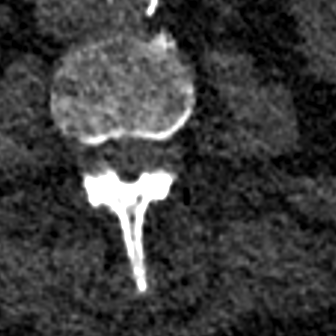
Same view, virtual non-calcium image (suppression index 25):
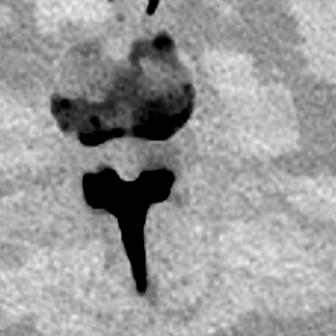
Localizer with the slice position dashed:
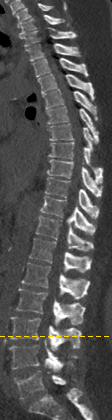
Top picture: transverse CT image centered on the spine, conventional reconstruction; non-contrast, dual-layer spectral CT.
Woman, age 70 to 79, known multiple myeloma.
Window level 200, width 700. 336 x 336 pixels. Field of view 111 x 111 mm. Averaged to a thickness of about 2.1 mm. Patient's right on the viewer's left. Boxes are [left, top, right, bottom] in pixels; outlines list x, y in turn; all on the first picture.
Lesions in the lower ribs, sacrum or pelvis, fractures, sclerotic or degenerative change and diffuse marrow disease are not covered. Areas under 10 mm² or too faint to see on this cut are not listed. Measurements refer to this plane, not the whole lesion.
Level: L3.
Vertebra: [51, 34, 195, 290].
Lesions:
10 by 7 mm lytic lesion, outline [62, 75, 73, 81, 78, 79, 80, 81, 82, 88, 75, 98, 69, 95, 58, 95, 54, 91, 54, 82]; about 60 HU inside. 8 by 5 mm lytic lesion, at [104, 38, 128, 53].
Total: two lytic lesions.